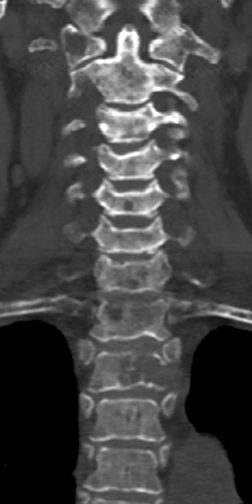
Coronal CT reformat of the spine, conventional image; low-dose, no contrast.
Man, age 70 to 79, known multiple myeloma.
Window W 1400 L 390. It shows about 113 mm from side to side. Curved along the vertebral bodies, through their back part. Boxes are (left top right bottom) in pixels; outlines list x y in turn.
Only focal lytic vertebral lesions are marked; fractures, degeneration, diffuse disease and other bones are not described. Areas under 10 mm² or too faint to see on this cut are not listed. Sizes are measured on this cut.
The image shows C1 to T5.
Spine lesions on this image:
- Lytic lesion, 11 by 9 mm, at (66 35 86 54).
- Lytic lesion, 4 by 3 mm, at (124 202 132 209).
- Lytic lesion, 6 by 5 mm, at (109 308 122 319).
- Lytic lesion, 16 by 12 mm, at (131 357 162 384).